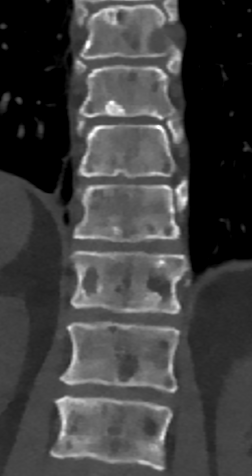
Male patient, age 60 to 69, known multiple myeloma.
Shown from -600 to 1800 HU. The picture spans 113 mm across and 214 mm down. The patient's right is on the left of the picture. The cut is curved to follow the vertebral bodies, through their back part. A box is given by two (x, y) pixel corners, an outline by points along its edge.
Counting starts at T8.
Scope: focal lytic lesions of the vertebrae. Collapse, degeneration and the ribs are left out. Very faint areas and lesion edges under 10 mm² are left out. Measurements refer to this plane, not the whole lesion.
Coronal CT reformat of the spine, 40 keV virtual monoenergetic image; unenhanced low-dose dual-energy scan.
The image shows T8 to L2.
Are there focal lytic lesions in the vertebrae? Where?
| Finding | Size | Location |
|---|---|---|
| focal lytic lesion | 4 x 4 mm | (116, 11)-(124, 19) |
| focal lytic lesion | 9 x 5 mm | (123, 34)-(139, 49) |
| focal lytic lesion | 12 x 8 mm | (149, 29)-(165, 52) |
| focal lytic lesion | 5 x 4 mm | (128, 71)-(137, 80) |
| focal lytic lesion | 11 x 6 mm | (83, 269)-(98, 291) |
| focal lytic lesion | 14 x 8 mm | (147, 274)-(169, 297) |
| focal lytic lesion | 13 x 10 mm | (116, 351)-(137, 380) |
| focal lytic lesion | 8 x 5 mm | (144, 419)-(156, 434) |